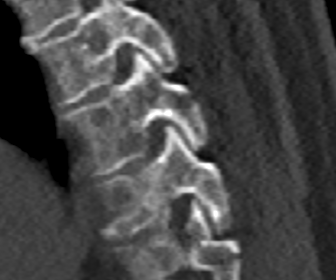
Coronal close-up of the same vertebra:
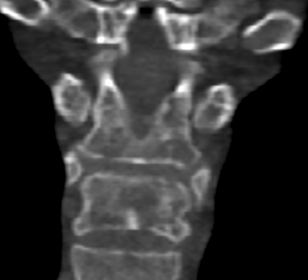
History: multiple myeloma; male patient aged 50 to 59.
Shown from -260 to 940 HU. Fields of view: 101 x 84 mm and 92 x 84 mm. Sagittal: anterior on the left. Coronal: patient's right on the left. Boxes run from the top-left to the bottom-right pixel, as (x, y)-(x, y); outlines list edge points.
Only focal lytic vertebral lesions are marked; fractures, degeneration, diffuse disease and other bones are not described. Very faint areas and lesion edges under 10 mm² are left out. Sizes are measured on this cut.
Two enlarged CT reformats of a vertebra, sagittal then coronal, conventional image; low-dose, no contrast.
Thoracic spine.
Centered on T5. Also in view: T3, T4, T6 and T7.
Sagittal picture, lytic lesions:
- 10 mm focal osteolytic lesion, in 2 parts (size of the first), (68, 55)-(89, 84) and (78, 31)-(105, 53).
- 4 mm focal osteolytic lesion, at (96, 109)-(108, 120).
- 8 mm focal osteolytic lesion, at (119, 133)-(141, 154).
- 5 mm focal osteolytic lesion, at (113, 187)-(128, 198).
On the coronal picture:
- 4 mm focal osteolytic lesion, at (163, 110)-(176, 124).
- 8 mm focal osteolytic lesion, at (170, 140)-(192, 162).
- 10 mm focal osteolytic lesion, at (91, 212)-(122, 228).
- 18 mm focal osteolytic lesion, outline (124, 186) (141, 187) (153, 194) (156, 201) (149, 210) (161, 218) (173, 218) (174, 221) (154, 223) (146, 229) (143, 228) (143, 220) (139, 213) (120, 203) (120, 193); mean about 90 HU.
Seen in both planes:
Sagittal (96, 109)-(108, 120) matches coronal (163, 110)-(176, 124); AP 4 mm, transverse 4 mm, craniocaudal 4 mm.
The lesion at (119, 133)-(141, 154) (sagittal) is the one at (170, 140)-(192, 162) (coronal): 7 mm front to back, 7 mm side to side, 7 mm tall.